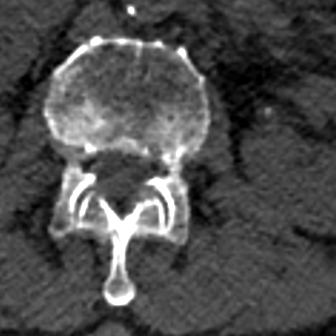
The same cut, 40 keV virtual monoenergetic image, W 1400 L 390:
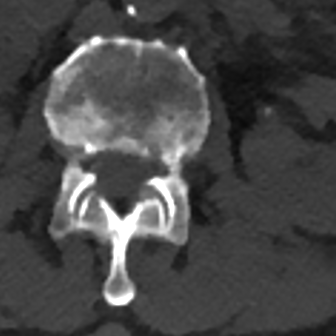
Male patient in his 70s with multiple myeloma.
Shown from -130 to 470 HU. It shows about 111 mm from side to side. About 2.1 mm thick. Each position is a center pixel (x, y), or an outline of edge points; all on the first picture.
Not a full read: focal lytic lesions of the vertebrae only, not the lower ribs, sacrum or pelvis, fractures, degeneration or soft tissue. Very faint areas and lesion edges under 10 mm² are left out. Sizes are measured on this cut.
Top picture: axial CT of the spine, zoomed in, conventional image; non-contrast, dual-layer spectral CT.
Region: lumbar spine.
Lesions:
No lytic lesion was outlined on this cut.